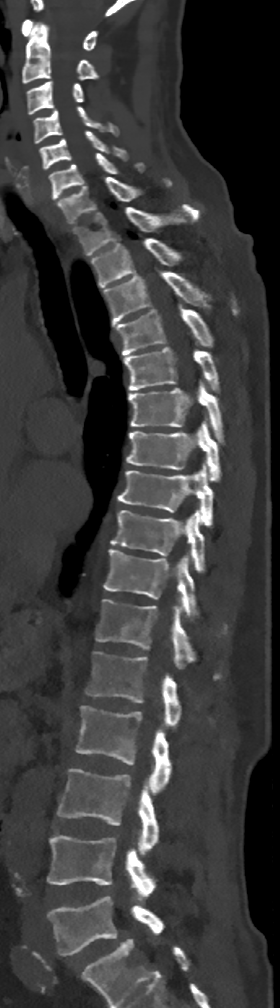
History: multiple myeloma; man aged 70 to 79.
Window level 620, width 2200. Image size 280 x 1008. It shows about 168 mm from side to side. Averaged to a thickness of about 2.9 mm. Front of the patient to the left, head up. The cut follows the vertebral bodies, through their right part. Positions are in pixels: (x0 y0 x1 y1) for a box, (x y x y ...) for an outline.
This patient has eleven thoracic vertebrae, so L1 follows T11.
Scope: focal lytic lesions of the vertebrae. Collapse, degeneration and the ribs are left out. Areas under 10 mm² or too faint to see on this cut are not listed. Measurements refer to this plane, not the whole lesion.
Sagittal reconstruction of a spine CT, virtual monoenergetic reconstruction at 40 keV; unenhanced low-dose dual-energy scan.
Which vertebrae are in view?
The image shows C1 to L5.
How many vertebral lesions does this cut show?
Four focal lytic lesions.
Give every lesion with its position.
0.4 x 0.3 cm focal lytic lesion, at (31 59 37 63).
0.8 x 0.5 cm focal lytic lesion, at (88 223 101 231).
0.5 x 0.3 cm focal lytic lesion, at (125 327 132 332).
0.6 x 0.4 cm focal lytic lesion, at (128 718 135 727).